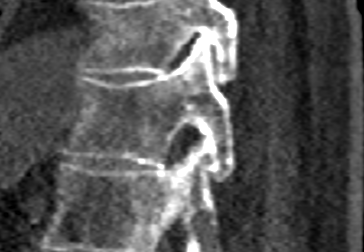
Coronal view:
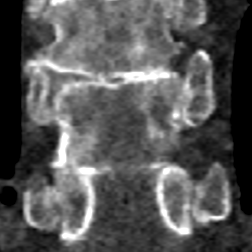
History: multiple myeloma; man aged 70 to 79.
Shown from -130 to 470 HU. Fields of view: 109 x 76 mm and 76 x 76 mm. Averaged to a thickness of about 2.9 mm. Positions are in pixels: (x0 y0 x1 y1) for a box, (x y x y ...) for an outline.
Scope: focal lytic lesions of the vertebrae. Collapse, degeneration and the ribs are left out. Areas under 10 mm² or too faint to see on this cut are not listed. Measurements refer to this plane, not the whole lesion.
Spine CT, one level in sagittal and coronal reformats, conventional reconstruction; non-contrast, dual-layer spectral CT.
Region: thoracic spine.
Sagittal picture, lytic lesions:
- Focal osteolytic lesion, 11 x 7 mm, outline (178 101 184 107 170 129 162 131 159 126 152 125 152 115 159 115 161 109); mean about 60 HU.
- Focal osteolytic lesion, 11 x 7 mm, at (59 210 83 241); mean about -20 HU.
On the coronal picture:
- Focal osteolytic lesion, 8 x 6 mm, at (150 104 169 129).
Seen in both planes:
Sagittal (151 101 184 131) matches coronal (150 104 169 129); AP 10 mm, transverse 6 mm, craniocaudal 9 mm.